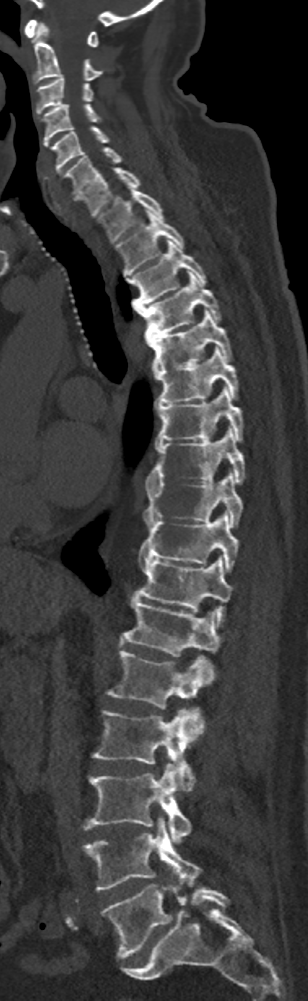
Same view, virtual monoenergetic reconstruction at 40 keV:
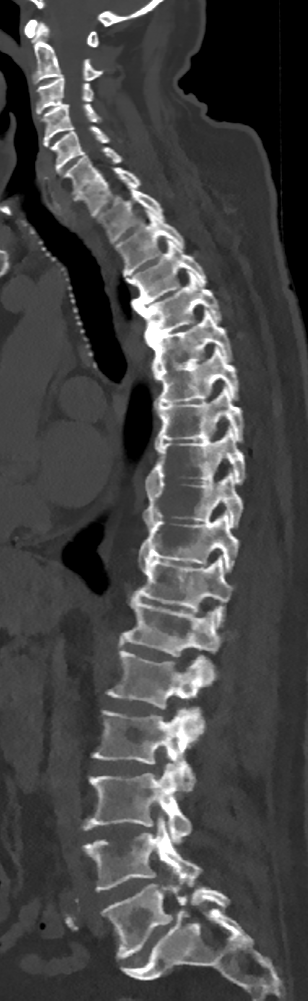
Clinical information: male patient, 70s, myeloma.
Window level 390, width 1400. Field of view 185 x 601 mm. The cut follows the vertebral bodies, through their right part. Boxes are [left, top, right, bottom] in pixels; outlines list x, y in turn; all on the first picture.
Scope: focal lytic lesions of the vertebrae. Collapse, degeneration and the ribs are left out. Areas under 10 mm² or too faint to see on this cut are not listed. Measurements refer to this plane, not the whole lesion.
First image: spine CT, sagittal reformat, conventional image; low-dose, no contrast.
Levels shown: C1 to L5.
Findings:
| Label | Size on this cut | Position |
|---|---|---|
| focal lytic lesion | 8 x 6 mm | [175, 351, 188, 362] |
| focal lytic lesion | 7 x 5 mm | [175, 388, 183, 397] |
| focal lytic lesion | 20 x 13 mm, attenuation near 90 HU | outline [180, 414, 186, 416, 184, 420, 188, 423, 190, 423, 193, 420, 193, 417, 198, 418, 198, 428, 195, 432, 188, 429, 184, 432, 183, 435, 179, 433, 171, 435, 168, 433, 168, 427, 171, 424, 171, 421] |
| focal lytic lesion | 24 x 20 mm, attenuation near 50 HU | outline [169, 447, 188, 447, 190, 464, 198, 469, 198, 474, 196, 476, 181, 475, 176, 479, 165, 479, 165, 460] |
| focal lytic lesion | 29 x 19 mm, attenuation near 40 HU | outline [167, 484, 178, 484, 199, 489, 199, 500, 193, 507, 192, 514, 163, 514, 160, 511, 155, 503, 163, 494, 163, 488] |
| focal lytic lesion | 20 x 17 mm, attenuation near 60 HU | outline [163, 525, 187, 528, 190, 535, 190, 541, 181, 545, 177, 549, 170, 549, 170, 553, 167, 553, 168, 550, 165, 549, 162, 545, 162, 535, 158, 532, 160, 527] |
| focal lytic lesion | 12 x 9 mm, attenuation near 60 HU | [157, 568, 172, 585] |
| focal lytic lesion | 20 x 12 mm, attenuation near 70 HU | outline [162, 614, 174, 616, 174, 620, 178, 622, 183, 618, 190, 622, 190, 628, 187, 630, 183, 638, 175, 629, 170, 634, 163, 630, 163, 627, 159, 625, 164, 620, 160, 616] |
| focal lytic lesion | 11 x 9 mm, attenuation near 40 HU | [125, 726, 143, 743] |
| focal lytic lesion | 8 x 6 mm | [142, 788, 151, 799] |
| focal lytic lesion | 13 x 6 mm, attenuation near 40 HU | [104, 845, 123, 856] |
| focal lytic lesion | 18 x 13 mm, attenuation near 60 HU | outline [134, 909, 136, 911, 139, 909, 147, 910, 151, 914, 151, 916, 148, 918, 149, 920, 147, 922, 145, 929, 140, 929, 136, 926, 132, 926, 131, 928, 133, 931, 130, 932, 128, 931, 128, 927, 132, 924, 129, 919, 129, 915, 134, 911] |